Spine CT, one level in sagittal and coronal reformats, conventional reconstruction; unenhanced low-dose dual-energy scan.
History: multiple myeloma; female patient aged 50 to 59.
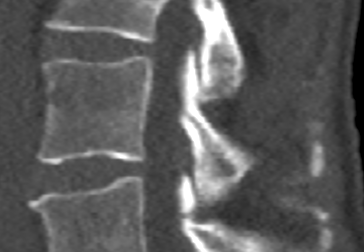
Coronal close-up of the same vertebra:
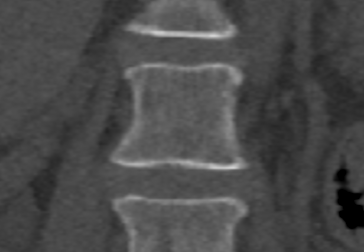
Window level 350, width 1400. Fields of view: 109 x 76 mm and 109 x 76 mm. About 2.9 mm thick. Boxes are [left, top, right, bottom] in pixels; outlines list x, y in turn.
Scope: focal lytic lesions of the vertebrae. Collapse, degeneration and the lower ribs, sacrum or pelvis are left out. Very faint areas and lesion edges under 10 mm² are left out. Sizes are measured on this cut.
The pictures show the lumbar spine.
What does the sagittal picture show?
Focal lytic lesion, 7 by 5 mm, at [52, 87, 73, 107].
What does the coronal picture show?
- Focal lytic lesion, 6 by 4 mm, at [141, 91, 156, 108].
- Focal lytic lesion, partly visible, at [157, 237, 171, 251].
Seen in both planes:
Sagittal [52, 87, 73, 107] matches coronal [141, 91, 156, 108]; AP 6 mm, transverse 5 mm, craniocaudal 6 mm.